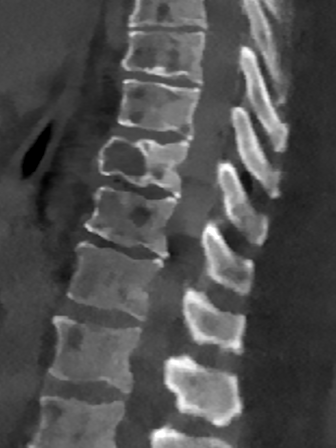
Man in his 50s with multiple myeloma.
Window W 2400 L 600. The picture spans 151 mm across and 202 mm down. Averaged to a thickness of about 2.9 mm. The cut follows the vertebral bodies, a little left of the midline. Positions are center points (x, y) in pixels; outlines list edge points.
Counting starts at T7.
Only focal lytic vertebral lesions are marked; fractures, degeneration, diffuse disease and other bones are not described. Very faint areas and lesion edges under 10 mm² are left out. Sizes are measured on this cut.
Sagittal reconstruction of a spine CT, monoenergetic 40 keV image; low-dose, no contrast.
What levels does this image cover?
Vertebrae in view: T7 to L2.
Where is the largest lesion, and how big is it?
22 by 14 mm osteolytic lesion, in 2 parts (size of the first), center (127, 159) and center (157, 173).
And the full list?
10 by 7 mm osteolytic lesion, at center (164, 12).
11 by 8 mm osteolytic lesion, at center (143, 57).
10 by 6 mm osteolytic lesion, at center (172, 60).
6 by 5 mm osteolytic lesion, at center (135, 117).
6 by 4 mm osteolytic lesion, at center (137, 93).
4 by 4 mm osteolytic lesion, at center (184, 129).
22 by 14 mm osteolytic lesion, in 2 parts (size of the first), center (127, 159) and center (157, 173).
10 by 9 mm osteolytic lesion, at center (139, 215).
4 by 3 mm osteolytic lesion, at center (122, 294).
11 by 7 mm osteolytic lesion, at center (75, 338).
10 by 7 mm osteolytic lesion, at center (54, 412).